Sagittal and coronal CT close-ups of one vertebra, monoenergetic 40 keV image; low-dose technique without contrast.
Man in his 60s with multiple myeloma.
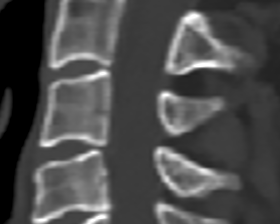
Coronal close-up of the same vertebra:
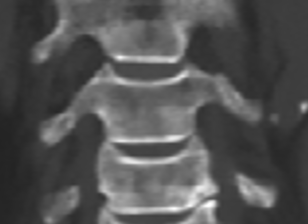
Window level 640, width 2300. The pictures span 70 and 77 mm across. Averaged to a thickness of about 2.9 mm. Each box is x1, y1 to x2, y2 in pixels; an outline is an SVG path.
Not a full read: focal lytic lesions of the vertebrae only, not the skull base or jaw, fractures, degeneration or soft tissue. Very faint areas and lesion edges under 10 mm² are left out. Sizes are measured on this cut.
Region: cervical spine.
The pictures are centered on C3. Neighbors in view: C2, C4 and C5.
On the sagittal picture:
Focal lytic lesion, 5 by 4 mm, at x1=196 y1=36 x2=210 y2=54.
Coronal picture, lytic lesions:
No lytic lesion is recorded on this cut.